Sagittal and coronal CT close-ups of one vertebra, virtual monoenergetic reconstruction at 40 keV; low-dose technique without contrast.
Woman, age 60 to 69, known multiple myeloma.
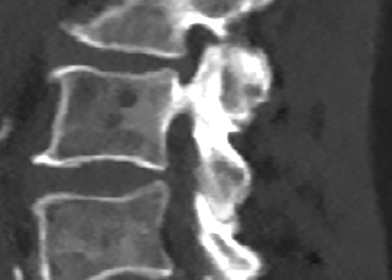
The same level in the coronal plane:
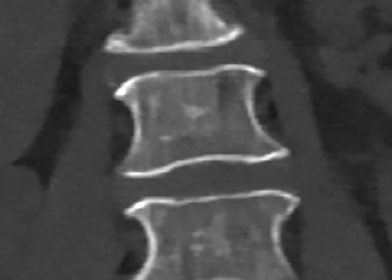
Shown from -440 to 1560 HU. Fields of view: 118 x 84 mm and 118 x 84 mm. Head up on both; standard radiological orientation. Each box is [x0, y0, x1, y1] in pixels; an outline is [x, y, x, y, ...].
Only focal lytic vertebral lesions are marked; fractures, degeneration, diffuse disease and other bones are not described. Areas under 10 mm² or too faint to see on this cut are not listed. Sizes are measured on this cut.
Region: lumbar spine.
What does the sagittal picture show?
- Focal osteolytic lesion, 14 by 7 mm, at [68, 74, 102, 116].
- Focal osteolytic lesion, 7 by 6 mm, seen as 3 separate areas, of which the first was measured, [117, 85, 135, 107], [123, 132, 141, 149] and [107, 114, 122, 128].
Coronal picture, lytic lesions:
Focal osteolytic lesion, 12 by 6 mm, at [217, 72, 237, 111].
Focal osteolytic lesion, partly visible, at [183, 251, 192, 279].
Focal osteolytic lesion, 7 by 5 mm, at [226, 226, 247, 241].
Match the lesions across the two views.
Sagittal [68, 74, 102, 116] matches coronal [217, 72, 237, 111]; AP 10 mm, transverse 6 mm, craniocaudal 13 mm.